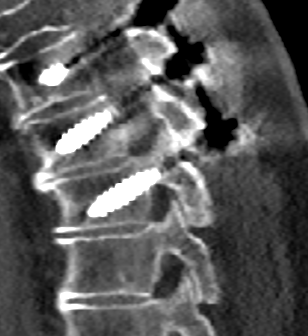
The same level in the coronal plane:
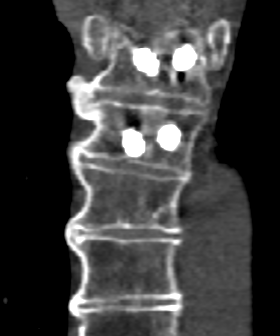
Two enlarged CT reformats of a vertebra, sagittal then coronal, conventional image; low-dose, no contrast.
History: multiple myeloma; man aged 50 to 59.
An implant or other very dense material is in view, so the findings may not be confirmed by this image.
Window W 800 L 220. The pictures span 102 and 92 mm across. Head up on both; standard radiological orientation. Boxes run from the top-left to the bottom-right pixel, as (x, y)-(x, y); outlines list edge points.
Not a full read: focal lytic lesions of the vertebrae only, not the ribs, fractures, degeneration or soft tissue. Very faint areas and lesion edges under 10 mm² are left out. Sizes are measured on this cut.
The pictures show the thoracic spine.
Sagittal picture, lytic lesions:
Lytic lesion, partly visible, at (0, 0)-(65, 46).
Lytic lesion, partly visible, at (87, 326)-(122, 335).
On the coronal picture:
Lytic lesion, 26 mm, outline (91, 242) (110, 242) (116, 249) (125, 250) (126, 253) (136, 252) (139, 272) (155, 270) (154, 288) (144, 292) (147, 285) (144, 282) (139, 285) (136, 275) (134, 287) (131, 289) (124, 285) (114, 287) (110, 282) (107, 287) (100, 287) (96, 279) (97, 268) (91, 255).
Lytic lesion, partly visible, at (88, 313)-(152, 335).